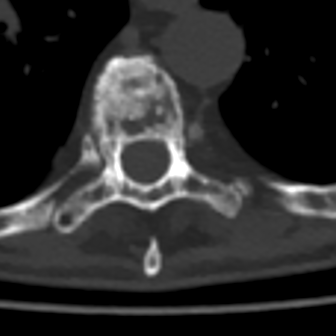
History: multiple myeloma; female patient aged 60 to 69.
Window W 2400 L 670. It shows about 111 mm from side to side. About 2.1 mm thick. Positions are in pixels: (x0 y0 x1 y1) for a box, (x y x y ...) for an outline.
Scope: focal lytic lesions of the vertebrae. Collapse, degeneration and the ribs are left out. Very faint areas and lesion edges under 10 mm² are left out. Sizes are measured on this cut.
Spine CT, axial close-up, virtual monoenergetic reconstruction at 40 keV; unenhanced low-dose dual-energy scan.
Region: thoracic spine.
Levels in the slice: T6 and T7.
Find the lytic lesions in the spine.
[{"label": "osteolytic lesion", "size": "15 by 6 mm", "location": "outline (150 110 163 115 164 121 145 126 134 134 130 134 121 125 122 121 137 121 144 118)"}]